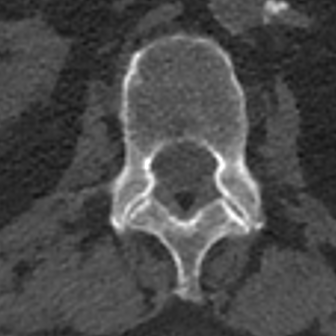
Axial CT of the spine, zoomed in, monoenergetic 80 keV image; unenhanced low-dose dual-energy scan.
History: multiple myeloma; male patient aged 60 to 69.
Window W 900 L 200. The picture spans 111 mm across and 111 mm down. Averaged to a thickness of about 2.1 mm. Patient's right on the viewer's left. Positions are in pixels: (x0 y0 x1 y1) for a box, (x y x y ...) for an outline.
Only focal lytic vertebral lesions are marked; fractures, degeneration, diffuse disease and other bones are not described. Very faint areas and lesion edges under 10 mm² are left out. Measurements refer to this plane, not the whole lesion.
The slice lies in the lumbar spine.
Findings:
No lytic lesion was outlined on this cut.